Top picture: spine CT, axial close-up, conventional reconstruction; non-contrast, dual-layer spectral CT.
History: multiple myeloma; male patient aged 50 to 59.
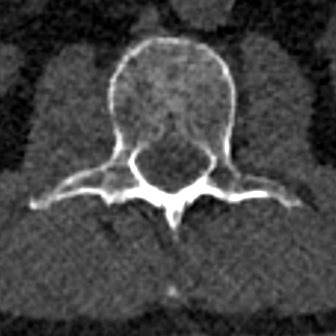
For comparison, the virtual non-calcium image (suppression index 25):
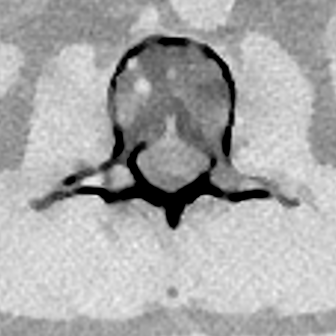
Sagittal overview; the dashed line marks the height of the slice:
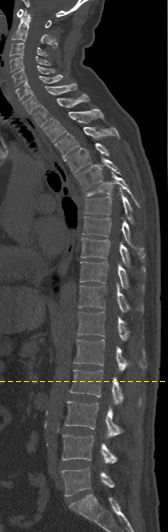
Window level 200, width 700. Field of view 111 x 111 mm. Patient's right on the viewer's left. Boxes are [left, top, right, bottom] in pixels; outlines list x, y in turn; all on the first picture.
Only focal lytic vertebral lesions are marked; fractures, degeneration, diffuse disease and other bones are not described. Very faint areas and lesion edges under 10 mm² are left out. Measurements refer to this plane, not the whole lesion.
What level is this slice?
This is L2.
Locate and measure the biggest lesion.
10 x 6 mm focal lytic lesion, at [116, 98, 135, 125]; attenuation near 40 HU.
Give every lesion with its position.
- 10 x 6 mm focal lytic lesion, at [116, 98, 135, 125]; attenuation near 40 HU.
- 5 x 5 mm focal lytic lesion, at [137, 79, 151, 93].